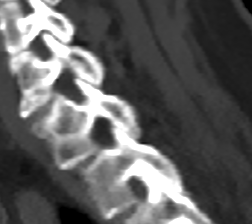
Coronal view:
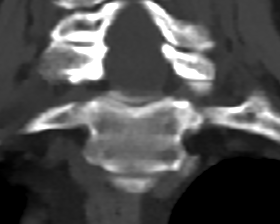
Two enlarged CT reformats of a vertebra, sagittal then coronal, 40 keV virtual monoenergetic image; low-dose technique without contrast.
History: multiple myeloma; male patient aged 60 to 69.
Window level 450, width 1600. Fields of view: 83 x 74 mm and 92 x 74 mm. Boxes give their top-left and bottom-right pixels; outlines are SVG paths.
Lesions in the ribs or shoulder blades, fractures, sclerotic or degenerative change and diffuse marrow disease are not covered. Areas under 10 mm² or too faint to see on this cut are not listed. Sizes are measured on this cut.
The pictures show the cervical and thoracic spine.
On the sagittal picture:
5 by 3 mm focal osteolytic lesion, at x1=61 y1=147 x2=74 y2=158.
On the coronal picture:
- 7 by 4 mm focal osteolytic lesion, at x1=156 y1=148 x2=176 y2=162.
- 4 by 3 mm focal osteolytic lesion, at x1=165 y1=122 x2=174 y2=133.
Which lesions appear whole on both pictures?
Sagittal x1=61 y1=147 x2=74 y2=158 matches coronal x1=156 y1=148 x2=176 y2=162; AP 4 mm, transverse 7 mm, craniocaudal 5 mm.